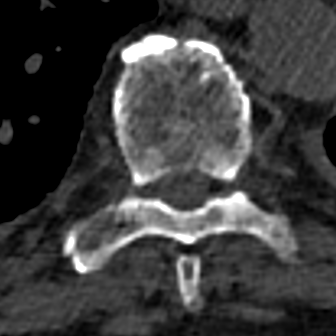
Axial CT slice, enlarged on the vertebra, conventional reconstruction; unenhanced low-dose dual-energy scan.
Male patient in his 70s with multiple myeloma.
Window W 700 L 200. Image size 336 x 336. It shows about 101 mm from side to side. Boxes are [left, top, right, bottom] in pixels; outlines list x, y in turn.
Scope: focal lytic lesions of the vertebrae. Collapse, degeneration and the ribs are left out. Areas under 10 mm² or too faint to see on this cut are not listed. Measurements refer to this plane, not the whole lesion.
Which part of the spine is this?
Thoracic spine.
Levels in the slice: T8 and T9.
T9 lies at [70, 36, 293, 271].
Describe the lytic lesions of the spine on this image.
- 0.6 x 0.5 cm focal lytic lesion, at [220, 130, 238, 148].